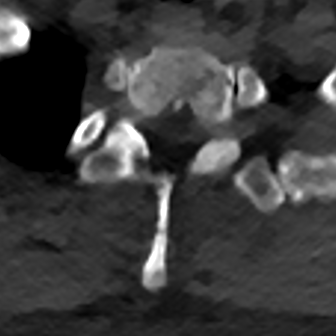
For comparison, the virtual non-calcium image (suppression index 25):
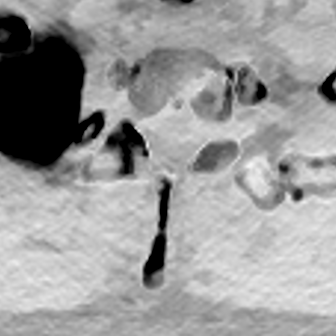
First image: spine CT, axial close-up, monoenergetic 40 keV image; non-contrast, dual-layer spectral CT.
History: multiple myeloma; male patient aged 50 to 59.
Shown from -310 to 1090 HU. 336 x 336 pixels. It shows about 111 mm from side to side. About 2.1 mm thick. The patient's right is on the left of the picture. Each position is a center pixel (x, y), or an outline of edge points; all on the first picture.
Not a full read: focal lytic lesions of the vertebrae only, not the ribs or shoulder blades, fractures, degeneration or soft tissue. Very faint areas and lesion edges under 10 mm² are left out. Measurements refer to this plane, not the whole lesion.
Region: thoracic spine.
Lesions:
11 mm focal osteolytic lesion, outline (206, 68) (212, 70) (215, 75) (206, 87) (195, 93) (194, 98) (190, 94) (190, 79) (203, 76).